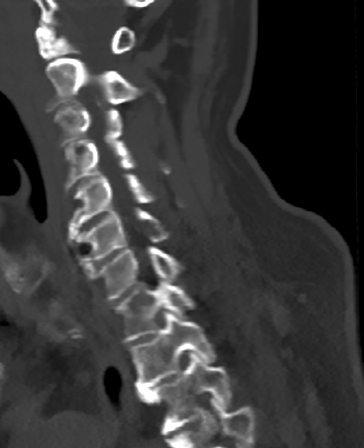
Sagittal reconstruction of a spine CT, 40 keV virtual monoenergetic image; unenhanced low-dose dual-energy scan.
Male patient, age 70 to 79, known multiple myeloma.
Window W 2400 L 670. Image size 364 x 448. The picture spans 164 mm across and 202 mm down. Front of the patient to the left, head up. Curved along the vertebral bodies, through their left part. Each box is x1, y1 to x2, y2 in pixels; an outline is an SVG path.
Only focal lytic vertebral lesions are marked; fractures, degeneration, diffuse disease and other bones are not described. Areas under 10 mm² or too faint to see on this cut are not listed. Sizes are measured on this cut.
Vertebrae in view: C1 to T4.
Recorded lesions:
| Label | Size on this cut | Position |
|---|---|---|
| focal osteolytic lesion | 4 mm | x1=76 y1=146 x2=83 y2=154 |
| focal osteolytic lesion | 8 mm | x1=159 y1=347 x2=172 y2=362 |